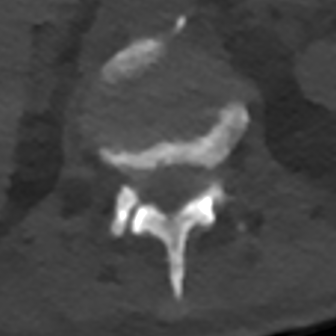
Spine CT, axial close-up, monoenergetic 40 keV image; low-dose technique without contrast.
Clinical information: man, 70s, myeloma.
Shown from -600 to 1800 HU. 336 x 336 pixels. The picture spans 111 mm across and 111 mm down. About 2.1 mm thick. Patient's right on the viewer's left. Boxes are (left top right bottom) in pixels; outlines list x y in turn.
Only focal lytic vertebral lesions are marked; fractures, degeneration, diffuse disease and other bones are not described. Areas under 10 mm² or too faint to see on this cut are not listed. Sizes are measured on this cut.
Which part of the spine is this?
The slice lies in the lumbar spine.
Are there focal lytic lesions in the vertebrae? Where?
No focal lytic lesion is marked on this image.